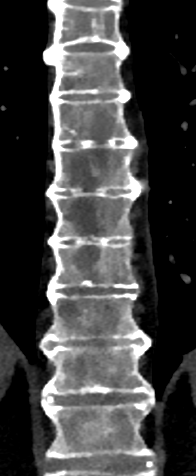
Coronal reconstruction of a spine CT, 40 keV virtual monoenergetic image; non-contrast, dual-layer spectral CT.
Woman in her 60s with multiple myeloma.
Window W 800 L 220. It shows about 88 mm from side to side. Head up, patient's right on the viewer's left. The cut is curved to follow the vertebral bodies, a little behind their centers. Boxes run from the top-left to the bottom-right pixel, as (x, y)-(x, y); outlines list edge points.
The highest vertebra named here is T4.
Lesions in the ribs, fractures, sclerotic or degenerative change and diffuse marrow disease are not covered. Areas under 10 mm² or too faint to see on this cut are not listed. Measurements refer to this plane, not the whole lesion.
The image shows T4 to L1.
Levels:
T4: (50, 3)-(125, 48)
T5: (51, 50)-(129, 97)
T6: (52, 97)-(135, 147)
T7: (48, 146)-(137, 195)
T8: (50, 192)-(135, 243)
T9: (48, 242)-(136, 293)
T10: (46, 294)-(146, 339)
T11: (43, 341)-(150, 393)
T12: (41, 402)-(150, 456)
L1: (46, 471)-(154, 475)
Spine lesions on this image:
| Finding | Size | Location |
|---|---|---|
| focal lytic lesion | 1.2 x 0.8 cm | in 2 parts (size of the first), outline (79, 13) (94, 15) (91, 17) (89, 23) (90, 30) (82, 35) (77, 35) (75, 30) (75, 20) and (104, 12)-(114, 38) |
| focal lytic lesion | 0.6 x 0.5 cm | (63, 78)-(75, 89) |
| focal lytic lesion | 2.2 x 1.6 cm | in 2 parts (size of the first), outline (95, 149) (104, 149) (106, 152) (105, 166) (92, 163) (89, 165) (91, 174) (97, 181) (97, 185) (87, 190) (79, 184) (72, 185) (70, 182) (71, 175) (67, 171) (71, 159) (78, 154) and outline (79, 197) (85, 197) (93, 201) (95, 219) (101, 226) (99, 233) (82, 234) (78, 225) (72, 220) (65, 218) (71, 204) |
| focal lytic lesion | 1.6 x 1.1 cm | outline (84, 246) (94, 246) (99, 250) (99, 257) (91, 268) (91, 270) (97, 274) (94, 280) (88, 279) (87, 272) (82, 271) (77, 267) (75, 257) (79, 250) |
| focal lytic lesion | 1.1 x 0.9 cm | outline (66, 301) (75, 302) (80, 314) (69, 317) (67, 320) (60, 316) (58, 314) (58, 307) (61, 302) (64, 303) |